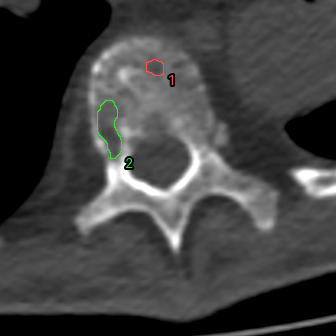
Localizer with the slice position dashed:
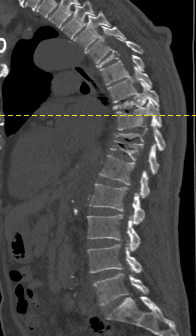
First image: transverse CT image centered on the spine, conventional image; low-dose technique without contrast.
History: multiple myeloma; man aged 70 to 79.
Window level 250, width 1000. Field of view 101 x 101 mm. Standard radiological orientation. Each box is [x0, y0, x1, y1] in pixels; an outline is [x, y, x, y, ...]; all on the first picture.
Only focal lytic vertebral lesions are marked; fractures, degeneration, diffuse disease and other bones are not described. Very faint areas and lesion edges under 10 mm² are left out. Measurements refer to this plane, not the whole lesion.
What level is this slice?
This is T10.
T10 lies at [75, 39, 276, 250].
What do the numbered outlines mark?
1. Osteolytic lesion, 5 mm, at [147, 60, 162, 74].
2. Osteolytic lesion, 17 mm, at [98, 101, 120, 157].